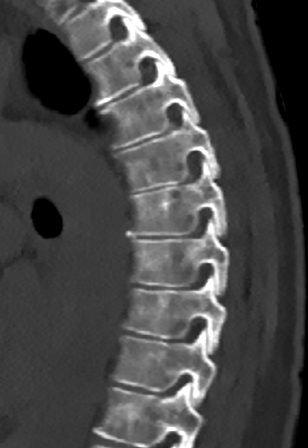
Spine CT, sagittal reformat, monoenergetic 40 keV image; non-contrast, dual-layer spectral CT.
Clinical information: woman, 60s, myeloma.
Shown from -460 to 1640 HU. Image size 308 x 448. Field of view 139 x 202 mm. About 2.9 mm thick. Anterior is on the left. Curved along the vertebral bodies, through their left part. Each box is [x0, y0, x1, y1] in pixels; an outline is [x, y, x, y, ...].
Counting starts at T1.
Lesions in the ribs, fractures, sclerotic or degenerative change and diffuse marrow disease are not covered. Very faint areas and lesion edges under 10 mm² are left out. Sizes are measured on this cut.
Levels shown: T1 to T10.
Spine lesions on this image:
[{"label": "lytic lesion", "size": "partly shown", "location": "[58, 0, 66, 13]"},
{"label": "lytic lesion", "size": "0.6 x 0.4 cm", "location": "[149, 158, 157, 170]"},
{"label": "lytic lesion", "size": "0.6 x 0.3 cm", "location": "[184, 215, 192, 226]"},
{"label": "lytic lesion", "size": "0.8 x 0.4 cm", "location": "[170, 320, 185, 334]"}]